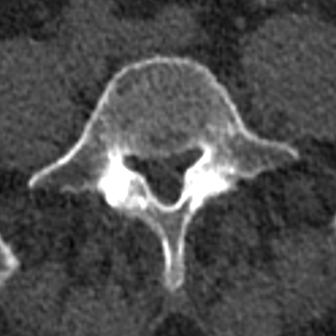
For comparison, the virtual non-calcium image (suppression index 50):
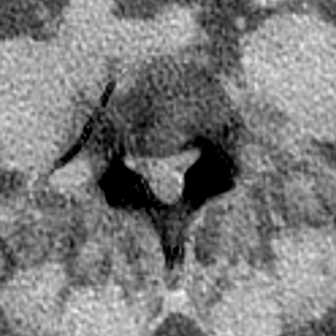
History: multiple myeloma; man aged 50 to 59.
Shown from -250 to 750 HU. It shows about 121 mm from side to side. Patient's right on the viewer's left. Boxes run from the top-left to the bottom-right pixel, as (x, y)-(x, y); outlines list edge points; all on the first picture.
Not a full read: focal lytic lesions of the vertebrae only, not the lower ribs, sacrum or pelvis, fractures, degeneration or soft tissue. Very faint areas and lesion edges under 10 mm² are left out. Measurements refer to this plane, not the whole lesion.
Top picture: spine CT, axial close-up, conventional reconstruction; unenhanced low-dose dual-energy scan.
Region: lumbar spine.
The slice passes through L5.
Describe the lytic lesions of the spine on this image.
Focal lytic lesion, 1.4 x 0.7 cm, at (54, 164)-(88, 184).
Focal lytic lesion, 0.6 x 0.4 cm, at (117, 81)-(129, 94).
Focal lytic lesion, 0.6 x 0.3 cm, at (171, 131)-(186, 138).